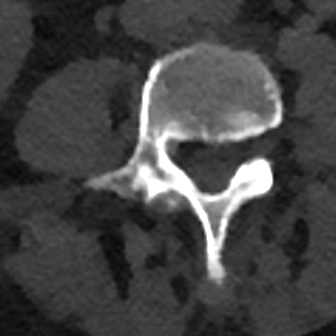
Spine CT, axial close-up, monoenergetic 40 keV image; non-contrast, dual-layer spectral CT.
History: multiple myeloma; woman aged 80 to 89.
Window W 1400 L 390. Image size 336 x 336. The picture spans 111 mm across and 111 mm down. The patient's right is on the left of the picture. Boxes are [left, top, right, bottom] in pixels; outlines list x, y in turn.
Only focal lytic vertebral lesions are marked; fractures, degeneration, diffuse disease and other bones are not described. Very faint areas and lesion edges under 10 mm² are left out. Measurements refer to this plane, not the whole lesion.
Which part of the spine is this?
Region: lumbar spine.
The vertebra's cross-section is at [89, 43, 280, 280].
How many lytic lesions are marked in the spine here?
No lytic lesion was outlined on this cut.